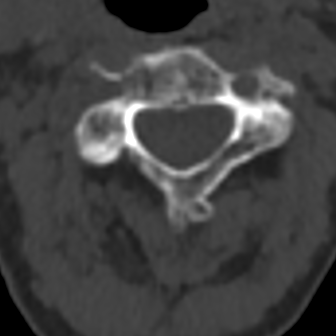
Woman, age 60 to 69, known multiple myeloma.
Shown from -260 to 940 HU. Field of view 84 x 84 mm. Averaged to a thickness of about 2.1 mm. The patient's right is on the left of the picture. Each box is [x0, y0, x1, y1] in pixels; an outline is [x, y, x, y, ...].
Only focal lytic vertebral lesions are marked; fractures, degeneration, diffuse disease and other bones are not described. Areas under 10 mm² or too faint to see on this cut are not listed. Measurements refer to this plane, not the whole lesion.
Axial CT slice, enlarged on the vertebra, standard (polyenergetic) image; low-dose, no contrast.
The slice lies in the cervical spine.
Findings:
Focal osteolytic lesion, 12 mm, outline [165, 61, 170, 63, 153, 81, 149, 93, 146, 94, 139, 85, 130, 87, 126, 83, 126, 78, 134, 70, 154, 69]. 5 mm focal osteolytic lesion, at [188, 69, 205, 88].
In all, two focal osteolytic lesions on this image. Largest: 12 mm.